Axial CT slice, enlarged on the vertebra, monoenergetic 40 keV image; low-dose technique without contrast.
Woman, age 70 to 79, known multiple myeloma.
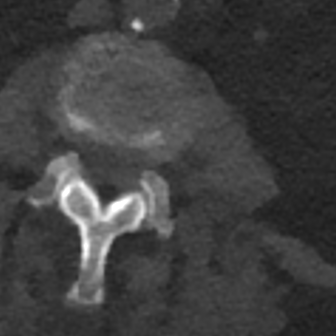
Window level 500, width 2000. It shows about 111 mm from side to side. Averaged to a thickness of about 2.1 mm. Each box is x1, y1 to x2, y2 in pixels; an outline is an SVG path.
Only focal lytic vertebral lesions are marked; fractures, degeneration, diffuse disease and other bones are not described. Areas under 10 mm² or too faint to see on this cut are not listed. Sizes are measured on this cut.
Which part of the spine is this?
Lumbar spine.
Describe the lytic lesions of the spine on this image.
No lytic lesion was outlined on this cut.